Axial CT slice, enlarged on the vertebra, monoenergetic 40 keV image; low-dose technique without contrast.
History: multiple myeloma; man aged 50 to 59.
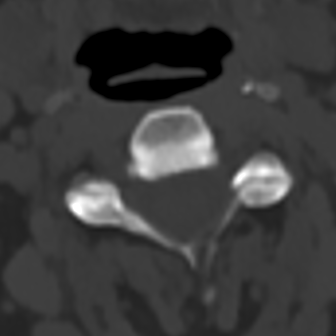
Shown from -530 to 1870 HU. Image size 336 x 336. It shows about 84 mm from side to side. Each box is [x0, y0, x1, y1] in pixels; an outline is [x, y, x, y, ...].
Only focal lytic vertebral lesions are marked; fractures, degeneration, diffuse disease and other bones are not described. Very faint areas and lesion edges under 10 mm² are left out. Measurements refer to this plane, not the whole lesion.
The slice lies in the cervical spine.
Levels in the slice: C3 and C4.
The vertebra's cross-section is at [66, 106, 291, 264].
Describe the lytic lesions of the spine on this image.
No lytic lesion is recorded on this cut.